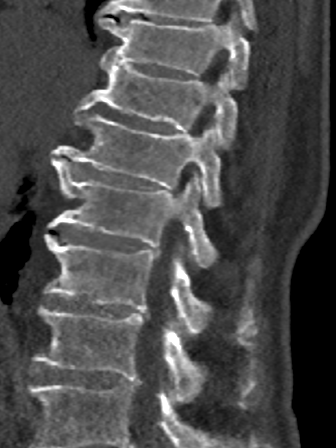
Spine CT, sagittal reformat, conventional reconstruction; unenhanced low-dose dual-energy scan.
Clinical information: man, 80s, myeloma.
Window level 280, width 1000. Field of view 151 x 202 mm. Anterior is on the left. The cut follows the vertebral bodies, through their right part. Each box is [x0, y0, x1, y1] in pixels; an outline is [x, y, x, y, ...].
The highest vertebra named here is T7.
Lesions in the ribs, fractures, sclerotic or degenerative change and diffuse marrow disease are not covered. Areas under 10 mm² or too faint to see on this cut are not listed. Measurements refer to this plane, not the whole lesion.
Levels shown: T7 to L2.
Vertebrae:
T7: [107, 0, 256, 28]
T8: [100, 15, 250, 88]
T9: [79, 57, 237, 146]
T10: [53, 116, 221, 206]
T11: [50, 161, 215, 267]
T12: [47, 236, 254, 335]
L1: [36, 308, 256, 401]
L2: [29, 386, 258, 447]
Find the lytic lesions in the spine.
No focal lytic lesion is marked on this image.